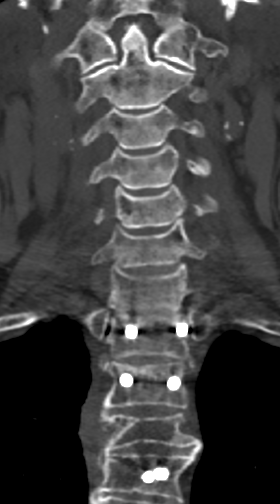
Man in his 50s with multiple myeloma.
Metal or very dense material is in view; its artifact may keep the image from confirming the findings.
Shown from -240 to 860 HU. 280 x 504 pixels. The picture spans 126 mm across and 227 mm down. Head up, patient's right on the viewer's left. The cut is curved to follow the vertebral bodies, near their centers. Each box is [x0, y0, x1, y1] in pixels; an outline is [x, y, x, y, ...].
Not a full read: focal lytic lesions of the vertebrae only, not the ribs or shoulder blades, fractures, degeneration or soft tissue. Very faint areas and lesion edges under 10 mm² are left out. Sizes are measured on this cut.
Coronal reconstruction of a spine CT, conventional image; low-dose, no contrast.
Vertebrae in view: C1 to T5.
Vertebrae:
C1: [55, 20, 227, 72]
C2: [76, 24, 206, 111]
C3: [81, 105, 203, 149]
C4: [89, 145, 210, 189]
C5: [94, 185, 216, 228]
C6: [92, 219, 205, 267]
C7: [109, 264, 190, 314]
T1: [107, 314, 190, 358]
T2: [105, 363, 186, 408]
T3: [103, 414, 197, 449]
T4: [98, 451, 193, 499]
T5: [94, 497, 150, 503]
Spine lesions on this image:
Osteolytic lesion, 7 by 5 mm, in 2 parts (size of the first), [107, 75, 121, 85] and [129, 54, 138, 64]. Osteolytic lesion, 8 by 5 mm, at [165, 231, 182, 242]. Osteolytic lesion, 10 by 5 mm, at [115, 272, 132, 288]. Osteolytic lesion, 19 by 8 mm, outline [144, 422, 172, 424, 173, 431, 171, 437, 166, 440, 159, 438, 133, 437, 137, 425].
Summary: four osteolytic lesions. The largest measures 19 by 8 mm.